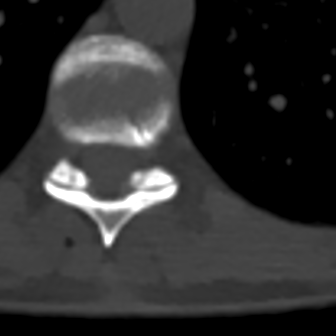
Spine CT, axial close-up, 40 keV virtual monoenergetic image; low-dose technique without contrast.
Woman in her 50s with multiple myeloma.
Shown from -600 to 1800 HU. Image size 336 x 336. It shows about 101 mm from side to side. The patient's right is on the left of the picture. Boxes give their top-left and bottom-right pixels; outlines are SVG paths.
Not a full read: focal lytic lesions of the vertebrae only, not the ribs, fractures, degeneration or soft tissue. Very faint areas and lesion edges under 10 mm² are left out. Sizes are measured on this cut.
Region: thoracic spine.
The slice cuts parts of T10 and T11.
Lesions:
No lytic lesion was outlined on this cut.